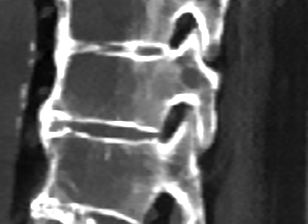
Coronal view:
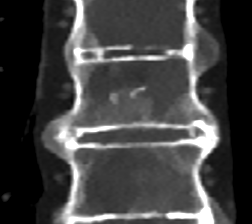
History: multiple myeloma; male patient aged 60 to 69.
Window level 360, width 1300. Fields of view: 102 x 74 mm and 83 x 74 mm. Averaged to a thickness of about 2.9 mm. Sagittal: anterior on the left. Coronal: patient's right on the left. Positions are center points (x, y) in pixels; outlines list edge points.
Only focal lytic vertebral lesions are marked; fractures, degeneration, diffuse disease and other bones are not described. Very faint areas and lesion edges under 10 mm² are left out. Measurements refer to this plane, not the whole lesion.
Sagittal and coronal CT close-ups of one vertebra, 40 keV virtual monoenergetic image; low-dose technique without contrast.
The pictures show the thoracic spine.
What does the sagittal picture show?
Partly shown lytic lesion, outline (72, 0) (142, 0) (145, 18) (139, 23) (138, 33) (130, 33) (122, 40) (78, 39) (72, 35). Lytic lesion, 21 x 17 mm, outline (86, 52) (114, 56) (118, 62) (113, 96) (100, 106) (93, 105) (91, 98) (82, 103) (74, 100) (74, 94) (63, 91) (66, 71) (73, 56). 8 x 5 mm lytic lesion, at center (190, 78). Lytic lesion, 31 x 22 mm, outline (72, 135) (101, 142) (105, 159) (111, 157) (113, 143) (127, 154) (141, 154) (142, 164) (151, 174) (136, 175) (131, 180) (130, 193) (119, 208) (75, 202) (57, 185) (63, 180) (60, 167) (65, 153) (63, 144). 5 x 4 mm lytic lesion, at center (175, 171).
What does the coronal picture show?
Lytic lesion, partly shown, outline (92, 0) (185, 0) (182, 46) (171, 49) (167, 44) (157, 47) (153, 43) (136, 49) (130, 43) (100, 44) (83, 11). 36 x 20 mm lytic lesion, outline (166, 59) (185, 61) (188, 91) (181, 93) (158, 118) (151, 113) (146, 79) (137, 87) (116, 88) (102, 103) (83, 97) (83, 89) (97, 64). 43 x 23 mm lytic lesion, outline (158, 146) (170, 148) (176, 161) (171, 168) (188, 176) (194, 198) (189, 209) (149, 210) (143, 197) (138, 212) (132, 208) (93, 214) (77, 211) (86, 198) (86, 172) (92, 171) (90, 159) (81, 163) (74, 156) (77, 150) (90, 148) (93, 154) (107, 148) (152, 151).
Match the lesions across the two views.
The lesion at center (90, 79) (sagittal) is the one at center (135, 88) (coronal): 18 mm front to back, 35 mm side to side, 20 mm tall.
Sagittal center (104, 171) matches coronal center (134, 180); AP 31 mm, transverse 40 mm, craniocaudal 24 mm.